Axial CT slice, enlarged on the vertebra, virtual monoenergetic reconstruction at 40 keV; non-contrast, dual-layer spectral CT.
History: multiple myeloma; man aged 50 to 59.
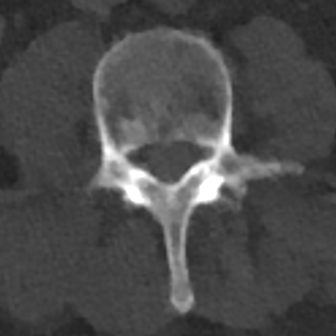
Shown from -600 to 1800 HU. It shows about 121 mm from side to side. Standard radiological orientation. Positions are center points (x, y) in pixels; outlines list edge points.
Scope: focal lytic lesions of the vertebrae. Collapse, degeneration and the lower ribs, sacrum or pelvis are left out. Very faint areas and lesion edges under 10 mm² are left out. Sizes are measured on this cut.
Lumbar spine.
Findings:
Focal lytic lesion, 11 mm, at center (118, 108).
Focal lytic lesion, 13 mm, at center (208, 102).